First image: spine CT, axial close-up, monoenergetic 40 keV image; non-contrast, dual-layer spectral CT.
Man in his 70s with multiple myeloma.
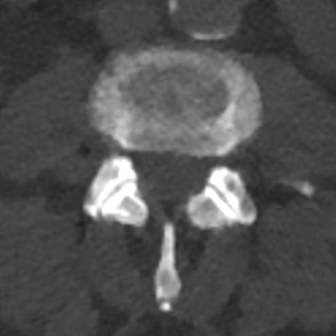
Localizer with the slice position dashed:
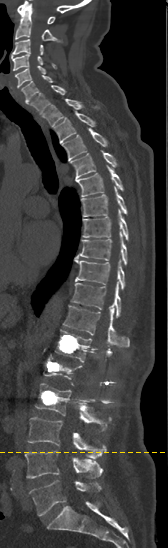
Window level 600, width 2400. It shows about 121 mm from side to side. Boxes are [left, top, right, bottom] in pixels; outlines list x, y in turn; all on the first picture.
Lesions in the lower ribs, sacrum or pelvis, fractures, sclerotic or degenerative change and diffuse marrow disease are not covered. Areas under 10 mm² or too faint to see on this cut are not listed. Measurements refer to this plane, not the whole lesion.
Levels in the slice: L3 and L4.
The vertebra's cross-section is at [83, 48, 312, 223].
Lesions:
No lytic lesion is recorded on this cut.